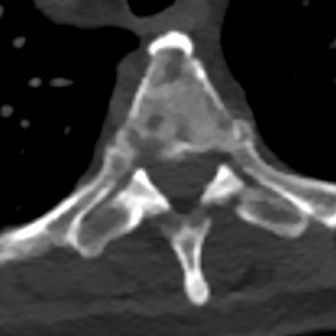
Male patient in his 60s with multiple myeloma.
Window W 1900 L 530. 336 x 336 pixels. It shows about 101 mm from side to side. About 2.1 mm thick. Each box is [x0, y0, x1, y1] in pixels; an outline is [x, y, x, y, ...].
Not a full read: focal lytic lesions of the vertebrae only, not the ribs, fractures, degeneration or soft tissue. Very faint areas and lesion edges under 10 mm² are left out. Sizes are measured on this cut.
Axial CT slice, enlarged on the vertebra, monoenergetic 40 keV image; low-dose, no contrast.
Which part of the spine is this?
Thoracic spine.
Levels in the slice: T4 and T5.
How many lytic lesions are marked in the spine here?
Five focal osteolytic lesions.
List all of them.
- 1.2 x 0.8 cm focal osteolytic lesion, outline [130, 130, 134, 130, 140, 139, 155, 139, 164, 144, 155, 153, 155, 161, 139, 159, 138, 149, 126, 140].
- 0.5 x 0.4 cm focal osteolytic lesion, at [146, 116, 161, 128].
- 1.2 x 0.6 cm focal osteolytic lesion, at [160, 48, 184, 83].
- 0.6 x 0.4 cm focal osteolytic lesion, at [175, 123, 189, 141].
- 0.4 x 0.3 cm focal osteolytic lesion, at [217, 120, 229, 130].